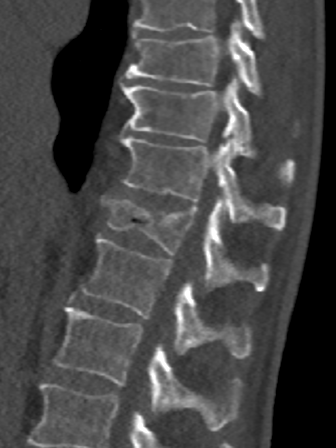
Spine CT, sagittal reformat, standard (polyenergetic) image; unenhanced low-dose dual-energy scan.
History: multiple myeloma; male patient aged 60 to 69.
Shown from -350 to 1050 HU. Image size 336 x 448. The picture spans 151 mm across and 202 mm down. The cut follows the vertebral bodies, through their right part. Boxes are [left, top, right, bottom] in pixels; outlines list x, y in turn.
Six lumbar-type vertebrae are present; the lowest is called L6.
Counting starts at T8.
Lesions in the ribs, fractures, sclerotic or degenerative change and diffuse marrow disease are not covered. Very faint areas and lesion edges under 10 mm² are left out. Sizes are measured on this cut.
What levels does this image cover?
Vertebrae in view: T8 to L3.
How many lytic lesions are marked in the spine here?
No lytic lesion is recorded on this cut.